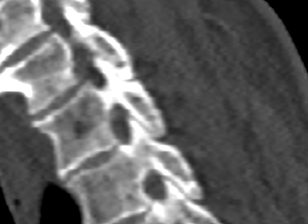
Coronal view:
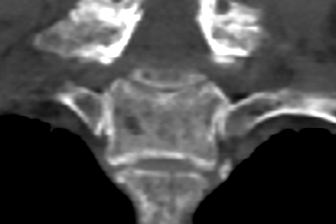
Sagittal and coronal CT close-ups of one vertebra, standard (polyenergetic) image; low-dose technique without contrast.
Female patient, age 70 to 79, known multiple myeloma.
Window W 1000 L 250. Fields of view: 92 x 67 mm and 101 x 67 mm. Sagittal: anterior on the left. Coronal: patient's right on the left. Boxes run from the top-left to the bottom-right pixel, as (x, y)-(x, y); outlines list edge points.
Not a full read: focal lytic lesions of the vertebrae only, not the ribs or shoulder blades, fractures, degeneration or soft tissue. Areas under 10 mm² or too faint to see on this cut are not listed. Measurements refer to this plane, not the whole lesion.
The pictures show the cervical and thoracic spine.
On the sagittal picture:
Focal osteolytic lesion, 11 by 6 mm, outline (66, 111) (75, 117) (83, 118) (91, 125) (85, 136) (75, 138) (70, 127) (59, 126) (56, 123). Focal osteolytic lesion, 7 by 3 mm, at (90, 199)-(102, 222).
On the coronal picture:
Focal osteolytic lesion, 11 by 5 mm, at (114, 108)-(142, 134).
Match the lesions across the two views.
The lesion at (56, 111)-(91, 138) (sagittal) is the one at (114, 108)-(142, 134) (coronal): 11 mm front to back, 8 mm side to side, 8 mm tall.